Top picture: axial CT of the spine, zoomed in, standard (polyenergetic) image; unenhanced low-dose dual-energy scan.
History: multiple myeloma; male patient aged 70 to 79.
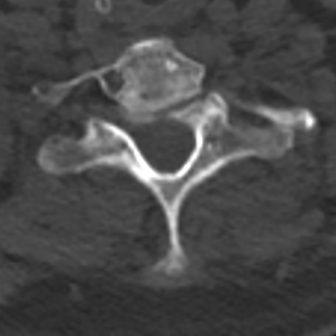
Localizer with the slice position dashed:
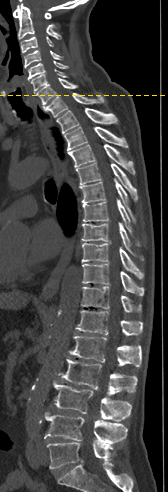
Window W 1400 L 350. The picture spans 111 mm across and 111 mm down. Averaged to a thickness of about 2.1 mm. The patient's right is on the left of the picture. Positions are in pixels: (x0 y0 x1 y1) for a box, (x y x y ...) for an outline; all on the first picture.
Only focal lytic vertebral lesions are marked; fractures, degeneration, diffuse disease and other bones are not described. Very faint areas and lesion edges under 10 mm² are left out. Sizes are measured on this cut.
The slice cuts parts of C7 and T1.
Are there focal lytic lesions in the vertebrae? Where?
7 x 5 mm osteolytic lesion, at (105 70 121 90).